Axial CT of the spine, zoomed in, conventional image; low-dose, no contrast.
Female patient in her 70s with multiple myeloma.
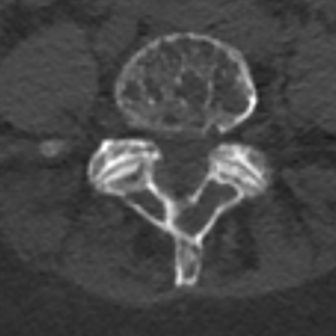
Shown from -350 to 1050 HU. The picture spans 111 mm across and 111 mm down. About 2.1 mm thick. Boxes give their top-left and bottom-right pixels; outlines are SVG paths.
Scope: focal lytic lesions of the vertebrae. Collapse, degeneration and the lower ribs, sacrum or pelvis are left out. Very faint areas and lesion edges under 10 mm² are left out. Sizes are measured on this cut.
Region: lumbar spine.
Levels in the slice: L4 and L5.
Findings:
| Label | Size on this cut | Position |
|---|---|---|
| lytic lesion | 3.5 x 1.6 cm | seen as 5 separate areas, of which the first was measured, outline M179 39H189L197 44L206 42L215 55L222 52L227 59L236 63L234 87L246 98V106L242 111L228 112L221 103L214 106L211 104L214 96V70L217 64L206 58L198 47H191L188 52L182 53L180 60L168 58L160 51L163 43L171 45Z, outline M189 71L204 81L207 90V96L201 106L203 123L200 126L193 124L196 114L191 111L189 103L184 98L177 97L174 91L181 84L182 75Z, x1=143 y1=77 x2=163 y2=100, x1=122 y1=83 x2=139 y2=100 and x1=164 y1=114 x2=175 y2=123 |
| lytic lesion | 1.0 x 0.5 cm | x1=134 y1=193 x2=160 y2=212 |
| lytic lesion | 2.0 x 0.9 cm | outline M206 187L231 192L227 197L217 201L204 223L191 232L180 225L179 217L182 208L193 206L201 198Z |